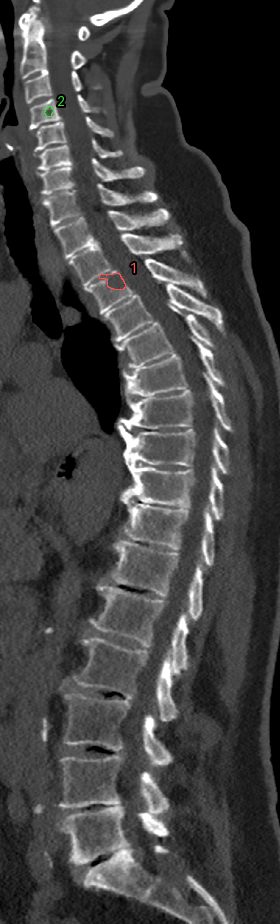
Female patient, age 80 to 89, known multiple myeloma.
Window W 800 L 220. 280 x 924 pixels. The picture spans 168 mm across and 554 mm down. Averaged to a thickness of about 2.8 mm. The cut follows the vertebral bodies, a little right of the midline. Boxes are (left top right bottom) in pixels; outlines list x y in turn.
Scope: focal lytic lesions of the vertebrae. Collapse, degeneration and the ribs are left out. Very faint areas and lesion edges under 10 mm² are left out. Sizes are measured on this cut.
Sagittal CT reformat of the spine, 80 keV virtual monoenergetic image; non-contrast, dual-layer spectral CT.
Levels shown: C1 to L5.
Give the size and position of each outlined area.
1. 16 mm osteolytic lesion, at (100 274 124 288).
2. 6 mm osteolytic lesion, at (45 107 52 115).